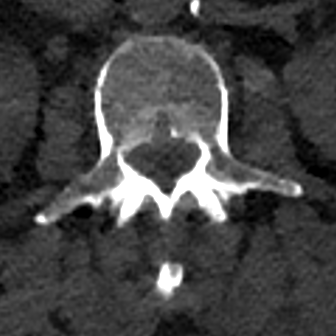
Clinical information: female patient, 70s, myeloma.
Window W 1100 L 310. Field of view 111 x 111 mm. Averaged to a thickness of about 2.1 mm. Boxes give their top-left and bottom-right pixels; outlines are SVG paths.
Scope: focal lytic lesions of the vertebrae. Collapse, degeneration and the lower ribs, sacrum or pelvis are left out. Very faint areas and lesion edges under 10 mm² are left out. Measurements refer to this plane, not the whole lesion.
Spine CT, axial close-up, monoenergetic 40 keV image; non-contrast, dual-layer spectral CT.
Lumbar spine.
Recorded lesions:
- Lytic lesion, 10 by 5 mm, at x1=154 y1=112 x2=170 y2=141.